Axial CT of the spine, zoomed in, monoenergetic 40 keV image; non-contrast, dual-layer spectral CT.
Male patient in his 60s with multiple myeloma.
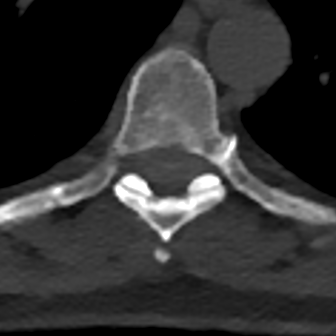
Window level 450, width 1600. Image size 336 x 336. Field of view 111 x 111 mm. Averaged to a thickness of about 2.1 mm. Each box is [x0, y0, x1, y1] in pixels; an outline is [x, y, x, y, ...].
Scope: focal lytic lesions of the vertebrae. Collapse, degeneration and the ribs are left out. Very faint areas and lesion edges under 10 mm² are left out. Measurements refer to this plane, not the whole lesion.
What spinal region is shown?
The slice lies in the thoracic spine.
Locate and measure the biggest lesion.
No focal lytic lesion is marked on this image.